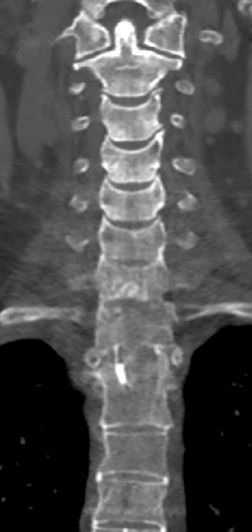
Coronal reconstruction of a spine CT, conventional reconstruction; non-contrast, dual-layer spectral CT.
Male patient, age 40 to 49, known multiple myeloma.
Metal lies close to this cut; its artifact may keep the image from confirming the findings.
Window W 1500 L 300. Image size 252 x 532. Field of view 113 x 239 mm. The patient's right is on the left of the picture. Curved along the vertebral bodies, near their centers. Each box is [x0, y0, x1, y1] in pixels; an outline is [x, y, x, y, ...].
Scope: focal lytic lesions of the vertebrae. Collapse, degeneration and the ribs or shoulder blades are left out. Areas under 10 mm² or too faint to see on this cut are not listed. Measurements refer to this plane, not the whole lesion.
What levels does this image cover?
Levels shown: C1 to T6.
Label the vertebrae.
C1: [60, 11, 222, 59]; C2: [70, 19, 194, 96]; C3: [72, 89, 184, 140]; C4: [76, 130, 194, 182]; C5: [70, 176, 196, 220]; C6: [66, 217, 196, 259]; C7: [70, 255, 186, 298]; T1: [95, 298, 172, 355]; T2: [96, 349, 169, 413]; T3: [100, 393, 172, 428]; T4: [98, 431, 168, 481]; T5: [91, 477, 166, 527]; T6: [91, 525, 164, 531]
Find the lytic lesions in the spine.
- 0.9 x 0.4 cm focal lytic lesion, at [122, 485, 130, 505].